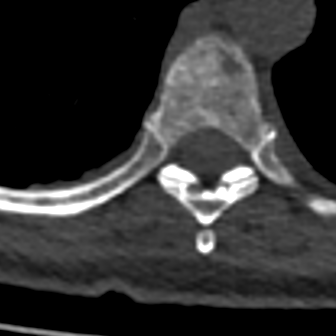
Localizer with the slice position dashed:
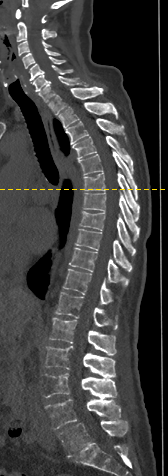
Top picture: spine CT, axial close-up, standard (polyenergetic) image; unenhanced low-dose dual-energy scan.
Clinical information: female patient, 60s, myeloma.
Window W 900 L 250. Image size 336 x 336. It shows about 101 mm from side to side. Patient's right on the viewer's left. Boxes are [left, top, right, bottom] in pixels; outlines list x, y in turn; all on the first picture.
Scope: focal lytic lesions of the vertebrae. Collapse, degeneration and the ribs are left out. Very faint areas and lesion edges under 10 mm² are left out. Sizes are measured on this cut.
Levels in the slice: T5, T6 and T7.
Vertebra: [154, 37, 266, 225].
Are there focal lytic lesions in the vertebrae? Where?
0.7 x 0.5 cm lytic lesion, at [222, 54, 241, 74].
Summary: one lytic lesion.